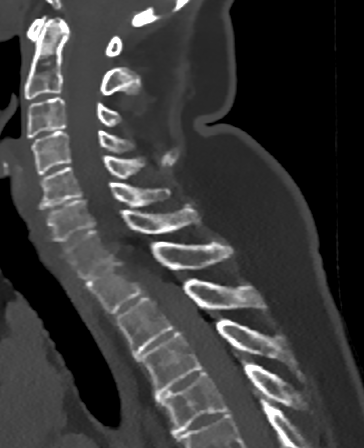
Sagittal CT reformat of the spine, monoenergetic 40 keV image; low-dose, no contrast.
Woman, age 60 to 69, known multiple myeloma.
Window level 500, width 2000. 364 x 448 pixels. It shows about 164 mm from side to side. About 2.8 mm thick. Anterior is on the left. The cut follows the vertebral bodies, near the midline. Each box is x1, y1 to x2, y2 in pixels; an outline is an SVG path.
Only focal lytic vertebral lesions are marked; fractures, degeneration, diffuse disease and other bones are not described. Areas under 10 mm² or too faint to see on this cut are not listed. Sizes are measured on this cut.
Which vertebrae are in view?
Levels shown: C1 to T5.
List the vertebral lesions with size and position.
Focal osteolytic lesion, 1.2 x 0.6 cm, at x1=35 y1=55 x2=55 y2=73.
Focal osteolytic lesion, 0.5 x 0.3 cm, at x1=127 y1=325 x2=135 y2=334.
Focal osteolytic lesion, 1.1 x 0.6 cm, seen as 2 separate areas, of which the first was measured, x1=174 y1=396 x2=190 y2=420 and x1=192 y1=386 x2=205 y2=406.
Focal osteolytic lesion, partly visible, at x1=228 y1=440 x2=239 y2=447.